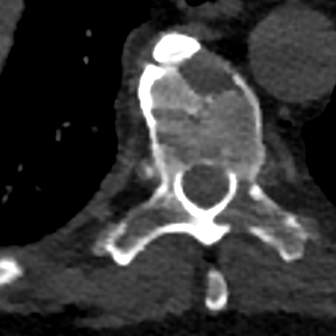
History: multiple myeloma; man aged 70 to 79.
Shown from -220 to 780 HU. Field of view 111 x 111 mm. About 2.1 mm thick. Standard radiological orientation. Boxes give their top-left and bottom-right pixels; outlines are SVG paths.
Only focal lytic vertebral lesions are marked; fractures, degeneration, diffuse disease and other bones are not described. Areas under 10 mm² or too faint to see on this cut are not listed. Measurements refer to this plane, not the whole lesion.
Axial CT slice, enlarged on the vertebra, monoenergetic 40 keV image; non-contrast, dual-layer spectral CT.
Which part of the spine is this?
Thoracic spine.
The slice cuts parts of T8 and T9.
Vertebra: x1=106 y1=37 x2=306 y2=261.
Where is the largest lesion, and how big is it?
Lytic lesion, 21 by 11 mm, at x1=179 y1=53 x2=237 y2=93.
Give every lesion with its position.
- Lytic lesion, 12 by 5 mm, outline M160 132L174 135L176 142L187 148L184 160H180L174 146L159 142Z.
- Lytic lesion, 21 by 11 mm, at x1=179 y1=53 x2=237 y2=93.